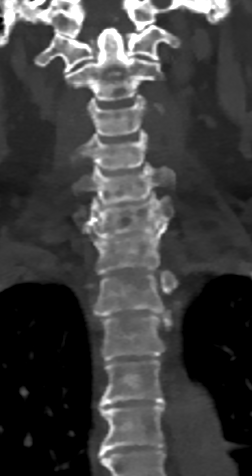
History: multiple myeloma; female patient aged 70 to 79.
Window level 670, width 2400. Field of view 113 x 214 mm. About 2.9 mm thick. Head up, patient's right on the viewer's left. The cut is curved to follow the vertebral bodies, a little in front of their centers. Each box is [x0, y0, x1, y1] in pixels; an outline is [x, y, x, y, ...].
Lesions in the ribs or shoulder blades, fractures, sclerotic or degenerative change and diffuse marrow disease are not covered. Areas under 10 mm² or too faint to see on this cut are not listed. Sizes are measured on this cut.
Spine CT, coronal reformat, virtual monoenergetic reconstruction at 40 keV; non-contrast, dual-layer spectral CT.
Levels shown: C1 to T5.
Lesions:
Osteolytic lesion, 0.6 x 0.4 cm, at [113, 88, 125, 96]. Osteolytic lesion, 0.8 x 0.4 cm, at [116, 186, 131, 195]. 0.6 x 0.4 cm osteolytic lesion, at [119, 217, 131, 225]. Osteolytic lesion, 0.8 x 0.5 cm, at [141, 417, 155, 430]. 0.6 x 0.4 cm osteolytic lesion, at [115, 461, 123, 472].
Summary: five osteolytic lesions.